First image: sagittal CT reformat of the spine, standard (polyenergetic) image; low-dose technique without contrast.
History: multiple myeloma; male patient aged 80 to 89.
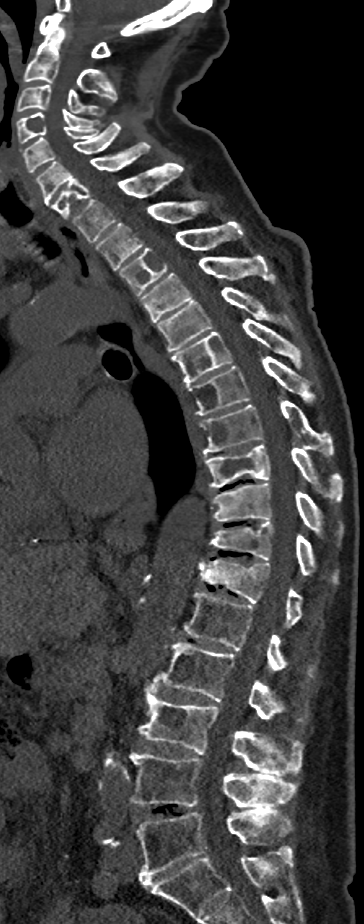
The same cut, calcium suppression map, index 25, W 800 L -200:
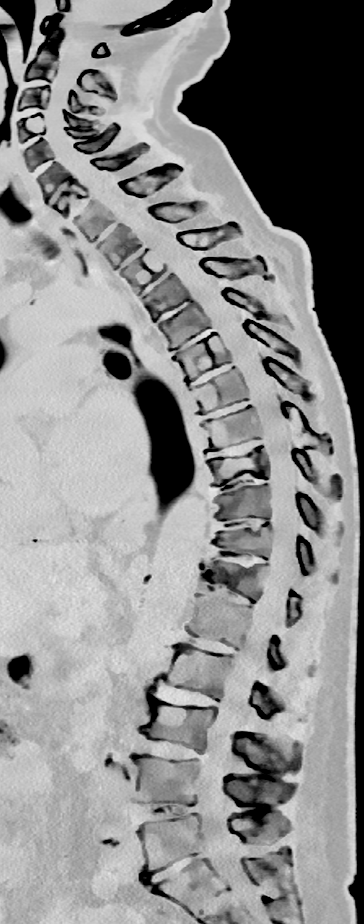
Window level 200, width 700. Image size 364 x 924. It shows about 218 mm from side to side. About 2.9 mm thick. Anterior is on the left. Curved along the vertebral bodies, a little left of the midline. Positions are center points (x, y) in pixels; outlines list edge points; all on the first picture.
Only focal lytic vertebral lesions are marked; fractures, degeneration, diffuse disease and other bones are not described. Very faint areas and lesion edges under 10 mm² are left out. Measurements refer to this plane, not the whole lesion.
Vertebrae in view: C1 to L5.
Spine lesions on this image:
Focal lytic lesion, 7 by 4 mm, at center (44, 96). Focal lytic lesion, 11 by 10 mm, at center (35, 124). 5 by 5 mm focal lytic lesion, at center (49, 187). Focal lytic lesion, 12 by 6 mm, in 2 parts (size of the first), center (67, 201) and center (78, 189). Focal lytic lesion, 6 by 4 mm, at center (88, 224). Focal lytic lesion, 5 by 3 mm, at center (115, 258). 8 by 8 mm focal lytic lesion, at center (142, 276). Focal lytic lesion, 13 by 10 mm, at center (153, 261). 18 by 13 mm focal lytic lesion, at center (197, 365). 11 by 7 mm focal lytic lesion, at center (215, 343). Focal lytic lesion, 17 by 12 mm, at center (205, 397). Focal lytic lesion, 11 by 4 mm, at center (238, 379). Focal lytic lesion, 15 by 12 mm, at center (216, 432). Focal lytic lesion, 6 by 3 mm, at center (253, 419). 21 by 11 mm focal lytic lesion, at center (236, 467). 5 by 3 mm focal lytic lesion, at center (203, 622). Focal lytic lesion, 25 by 16 mm, at center (187, 668). 18 by 13 mm focal lytic lesion, at center (171, 716). 14 by 9 mm focal lytic lesion, at center (152, 845). 4 by 4 mm focal lytic lesion, at center (190, 839).
Summary: 20 focal lytic lesions. Largest: 25 by 16 mm.